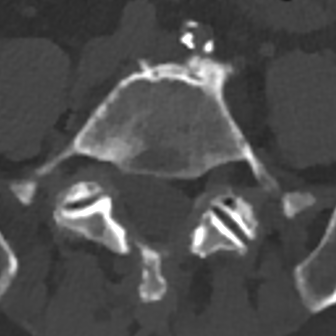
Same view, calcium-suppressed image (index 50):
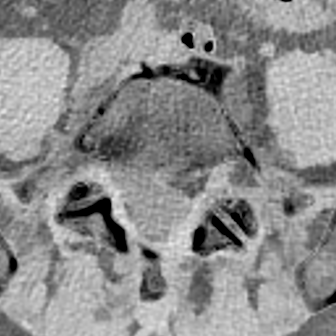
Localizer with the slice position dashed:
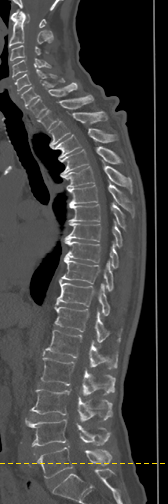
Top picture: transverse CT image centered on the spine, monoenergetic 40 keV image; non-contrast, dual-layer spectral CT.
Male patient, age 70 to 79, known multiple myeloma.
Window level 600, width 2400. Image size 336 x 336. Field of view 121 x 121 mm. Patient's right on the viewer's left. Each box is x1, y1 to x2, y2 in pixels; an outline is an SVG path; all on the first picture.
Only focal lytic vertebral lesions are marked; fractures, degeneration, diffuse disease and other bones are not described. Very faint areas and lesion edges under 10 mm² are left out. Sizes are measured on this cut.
The slice passes through L5.
Vertebra: x1=41 y1=56 x2=274 y2=299.
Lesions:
No lytic lesion was outlined on this cut.